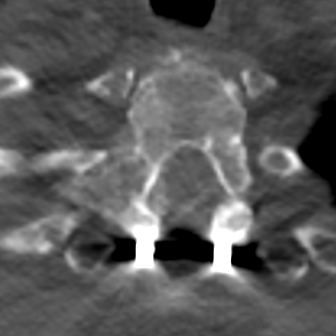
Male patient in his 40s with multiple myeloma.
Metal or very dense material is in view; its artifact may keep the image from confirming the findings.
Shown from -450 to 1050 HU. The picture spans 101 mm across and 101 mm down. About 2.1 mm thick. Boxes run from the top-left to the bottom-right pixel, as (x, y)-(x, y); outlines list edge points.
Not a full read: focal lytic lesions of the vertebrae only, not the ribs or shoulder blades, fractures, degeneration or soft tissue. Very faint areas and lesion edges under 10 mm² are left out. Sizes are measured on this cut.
Transverse CT image centered on the spine, standard (polyenergetic) image; unenhanced low-dose dual-energy scan.
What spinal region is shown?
Region: thoracic spine.
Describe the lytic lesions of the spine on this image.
No lytic lesion is recorded on this cut.